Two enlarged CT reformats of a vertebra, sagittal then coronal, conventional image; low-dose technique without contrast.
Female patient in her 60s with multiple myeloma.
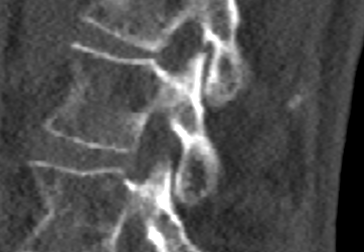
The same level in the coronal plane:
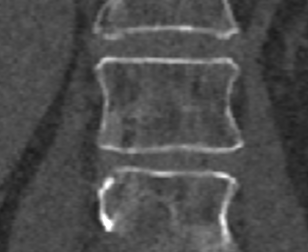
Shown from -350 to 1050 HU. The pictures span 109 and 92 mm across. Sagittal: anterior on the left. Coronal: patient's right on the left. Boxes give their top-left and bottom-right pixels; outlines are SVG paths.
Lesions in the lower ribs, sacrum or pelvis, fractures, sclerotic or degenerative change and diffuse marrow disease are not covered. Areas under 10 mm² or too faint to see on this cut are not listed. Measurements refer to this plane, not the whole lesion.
Thoracic and lumbar spine.
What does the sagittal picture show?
Partly visible focal lytic lesion, at x1=165 y1=0 x2=184 y2=12. Focal lytic lesion, 14 mm, outline M121 69L128 71L135 83H141L142 93L147 101L134 112L127 98H120L114 93Z. 16 mm focal lytic lesion, outline M89 201L97 209L95 214L98 217L103 210L98 201H108L110 209L119 211L114 219L97 225L96 228L103 235L100 241L87 248L82 243L81 233L84 227L90 225L85 221V210L90 207Z.
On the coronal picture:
10 mm focal lytic lesion, at x1=111 y1=68 x2=134 y2=97.
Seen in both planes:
The lesion at x1=114 y1=69 x2=147 y2=112 (sagittal) is the one at x1=111 y1=68 x2=134 y2=97 (coronal): 10 mm front to back, 7 mm side to side, 13 mm tall.